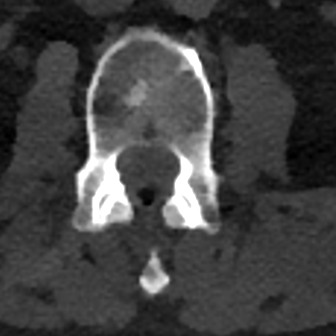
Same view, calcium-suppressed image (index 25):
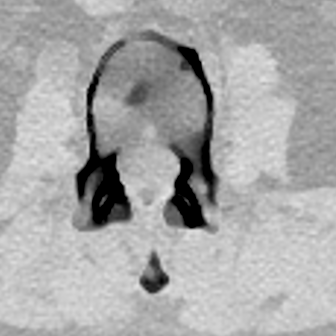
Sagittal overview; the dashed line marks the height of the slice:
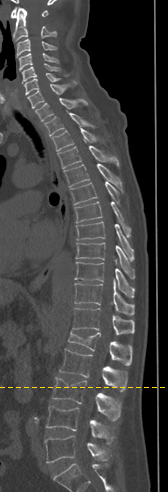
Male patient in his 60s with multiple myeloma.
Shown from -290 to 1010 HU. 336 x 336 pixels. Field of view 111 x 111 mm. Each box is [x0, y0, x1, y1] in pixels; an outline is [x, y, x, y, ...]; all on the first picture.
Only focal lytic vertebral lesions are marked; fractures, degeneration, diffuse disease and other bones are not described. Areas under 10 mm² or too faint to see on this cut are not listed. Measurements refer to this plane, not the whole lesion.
Top picture: axial CT slice, enlarged on the vertebra, monoenergetic 40 keV image; low-dose technique without contrast.
The slice cuts parts of L2 and L3.
L3 lies at [72, 29, 218, 231].
Recorded lesions:
12 by 8 mm focal lytic lesion, at [93, 92, 127, 116].
Summary: one focal lytic lesion.